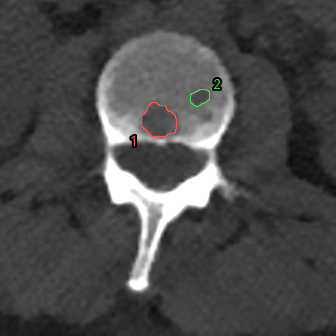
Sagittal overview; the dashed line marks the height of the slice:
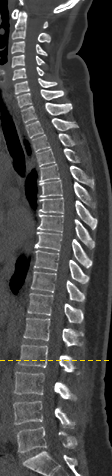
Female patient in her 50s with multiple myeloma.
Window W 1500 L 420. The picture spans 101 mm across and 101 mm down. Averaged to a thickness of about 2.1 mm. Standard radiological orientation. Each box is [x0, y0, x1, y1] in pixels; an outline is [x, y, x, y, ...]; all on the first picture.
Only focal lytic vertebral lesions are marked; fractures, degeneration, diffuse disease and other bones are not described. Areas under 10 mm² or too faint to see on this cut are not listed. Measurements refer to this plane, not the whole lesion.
Top picture: spine CT, axial close-up, monoenergetic 40 keV image; non-contrast, dual-layer spectral CT.
Level: L2.
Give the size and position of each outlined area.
1. 11 mm osteolytic lesion, at [142, 103, 175, 135].
2. 6 mm osteolytic lesion, at [191, 90, 208, 105].